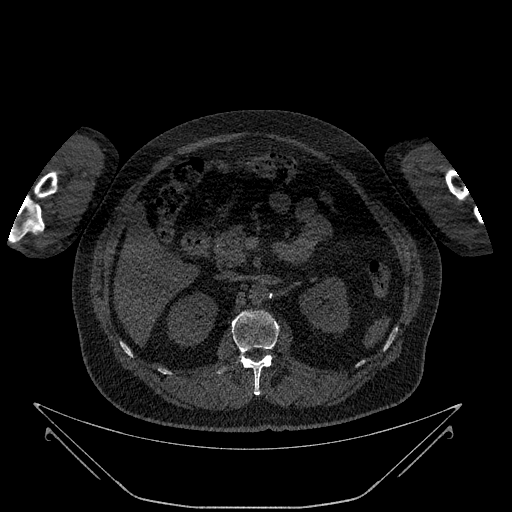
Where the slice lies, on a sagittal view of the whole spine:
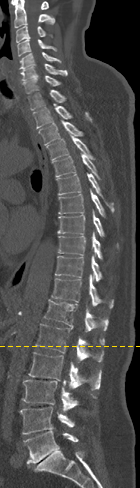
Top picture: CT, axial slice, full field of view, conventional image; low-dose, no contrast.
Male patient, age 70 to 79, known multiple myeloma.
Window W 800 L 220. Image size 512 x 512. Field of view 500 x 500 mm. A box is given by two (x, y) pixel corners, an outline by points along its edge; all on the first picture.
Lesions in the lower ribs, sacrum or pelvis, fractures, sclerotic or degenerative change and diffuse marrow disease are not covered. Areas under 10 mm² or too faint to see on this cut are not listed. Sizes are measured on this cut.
The slice passes through L1.
The vertebra's cross-section is at (217, 312)-(278, 394).
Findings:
No lytic lesion was outlined on this cut.